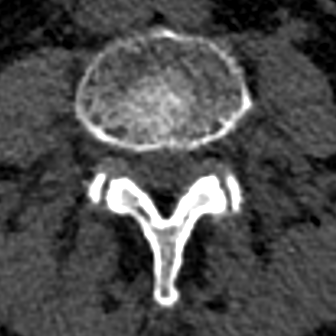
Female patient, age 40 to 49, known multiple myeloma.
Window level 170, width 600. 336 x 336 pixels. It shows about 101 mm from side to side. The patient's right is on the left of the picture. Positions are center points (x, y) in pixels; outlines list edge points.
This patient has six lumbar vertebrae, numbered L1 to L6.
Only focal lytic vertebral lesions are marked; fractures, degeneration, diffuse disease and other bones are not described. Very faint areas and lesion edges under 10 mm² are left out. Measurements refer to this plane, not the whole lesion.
Spine CT, axial close-up, standard (polyenergetic) image; low-dose technique without contrast.
Lumbar spine.
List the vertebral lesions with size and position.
[{"label": "focal lytic lesion", "size": "0.6 x 0.4 cm", "location": "center (118, 131)"}]